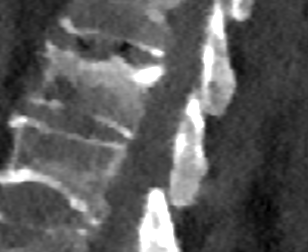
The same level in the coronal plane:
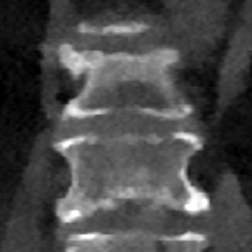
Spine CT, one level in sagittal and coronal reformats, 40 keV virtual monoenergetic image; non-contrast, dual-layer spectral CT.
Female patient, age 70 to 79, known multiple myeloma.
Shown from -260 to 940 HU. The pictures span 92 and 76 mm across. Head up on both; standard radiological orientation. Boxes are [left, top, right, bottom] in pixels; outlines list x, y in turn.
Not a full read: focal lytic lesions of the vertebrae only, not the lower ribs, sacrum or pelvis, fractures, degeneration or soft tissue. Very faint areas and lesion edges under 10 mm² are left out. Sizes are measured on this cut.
The pictures show the thoracic and lumbar spine.
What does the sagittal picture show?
Osteolytic lesion, 0.9 x 0.6 cm, outline [58, 77, 66, 78, 75, 90, 69, 98, 46, 97, 46, 94, 58, 91, 55, 81].
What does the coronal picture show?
1.2 x 0.8 cm osteolytic lesion, outline [139, 81, 154, 85, 167, 99, 167, 107, 142, 107, 136, 103, 134, 89].
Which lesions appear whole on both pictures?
The lesion at [46, 77, 75, 98] (sagittal) is the one at [134, 81, 168, 109] (coronal): 9 mm front to back, 10 mm side to side, 8 mm tall.